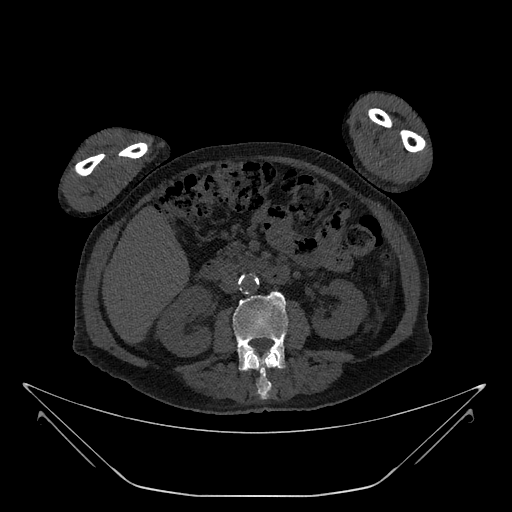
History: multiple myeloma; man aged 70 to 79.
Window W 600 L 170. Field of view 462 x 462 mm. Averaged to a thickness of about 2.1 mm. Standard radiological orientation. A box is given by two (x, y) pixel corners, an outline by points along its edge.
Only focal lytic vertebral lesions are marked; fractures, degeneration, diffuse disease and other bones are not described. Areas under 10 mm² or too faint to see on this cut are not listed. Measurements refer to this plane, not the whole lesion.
Axial CT slice of the trunk, monoenergetic 80 keV image; unenhanced low-dose dual-energy scan.
Lumbar spine.
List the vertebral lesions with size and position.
No lytic lesion is recorded on this cut.